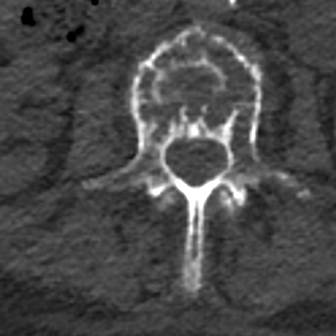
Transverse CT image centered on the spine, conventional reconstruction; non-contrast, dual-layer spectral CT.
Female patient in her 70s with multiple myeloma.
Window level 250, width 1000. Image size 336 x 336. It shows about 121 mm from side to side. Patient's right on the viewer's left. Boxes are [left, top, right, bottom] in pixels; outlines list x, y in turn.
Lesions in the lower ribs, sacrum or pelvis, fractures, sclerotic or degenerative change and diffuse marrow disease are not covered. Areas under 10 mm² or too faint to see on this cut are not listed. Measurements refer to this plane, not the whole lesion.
Lumbar spine.
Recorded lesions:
- 42 mm lytic lesion, in 4 parts (size of the first), outline [193, 36, 198, 43, 208, 36, 210, 48, 223, 48, 232, 54, 235, 64, 251, 76, 249, 92, 254, 93, 254, 98, 234, 102, 224, 120, 214, 126, 206, 121, 207, 102, 200, 106, 199, 115, 191, 117, 190, 109, 183, 104, 178, 114, 172, 115, 161, 128, 160, 123, 166, 118, 152, 112, 143, 118, 141, 107, 180, 102, 182, 88, 176, 84, 180, 70, 188, 67, 199, 75, 211, 76, 211, 92, 216, 97, 227, 90, 228, 76, 221, 59, 212, 59, 201, 47, 193, 52], [231, 108, 257, 172], [160, 49, 191, 66] and [141, 73, 154, 88].